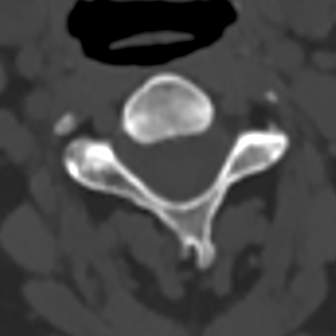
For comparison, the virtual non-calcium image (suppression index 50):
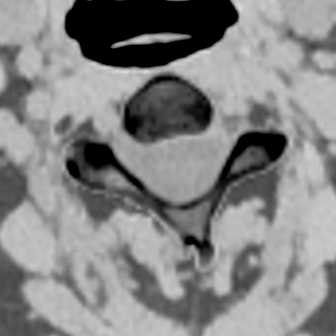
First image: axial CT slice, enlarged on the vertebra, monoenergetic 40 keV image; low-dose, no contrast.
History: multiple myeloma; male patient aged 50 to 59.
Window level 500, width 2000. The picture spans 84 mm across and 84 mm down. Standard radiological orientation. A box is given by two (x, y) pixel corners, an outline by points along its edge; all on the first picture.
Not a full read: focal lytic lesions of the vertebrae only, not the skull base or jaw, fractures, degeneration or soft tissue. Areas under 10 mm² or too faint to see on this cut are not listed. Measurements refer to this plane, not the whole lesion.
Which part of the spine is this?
The slice lies in the cervical spine.
Vertebra: (55, 73)-(287, 267).
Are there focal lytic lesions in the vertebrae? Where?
No lytic lesion was outlined on this cut.